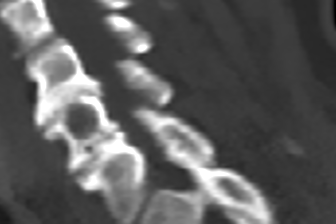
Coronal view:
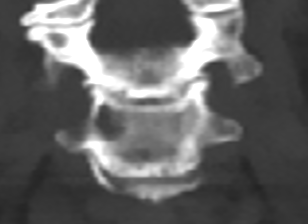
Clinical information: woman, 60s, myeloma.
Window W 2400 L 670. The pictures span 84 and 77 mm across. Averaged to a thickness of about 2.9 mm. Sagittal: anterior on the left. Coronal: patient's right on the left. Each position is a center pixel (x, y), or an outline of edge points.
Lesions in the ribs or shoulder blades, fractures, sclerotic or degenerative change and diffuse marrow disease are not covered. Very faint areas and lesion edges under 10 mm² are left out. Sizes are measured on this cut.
Spine CT, one level in sagittal and coronal reformats, monoenergetic 40 keV image; non-contrast, dual-layer spectral CT.
The pictures show the cervical and thoracic spine.
The pictures are centered on C6. Neighbors in view: C4, C5, C7 and T1.
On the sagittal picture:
Osteolytic lesion, 9 by 7 mm, at center (82, 121).
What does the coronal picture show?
Osteolytic lesion, 9 by 7 mm, at center (109, 122).
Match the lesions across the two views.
The lesion at center (82, 121) (sagittal) is the one at center (109, 122) (coronal): 7 mm front to back, 7 mm side to side, 9 mm tall.